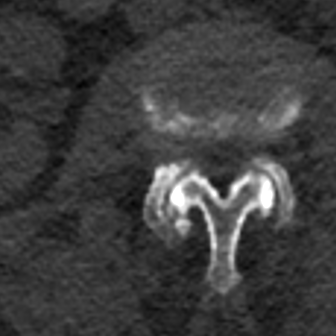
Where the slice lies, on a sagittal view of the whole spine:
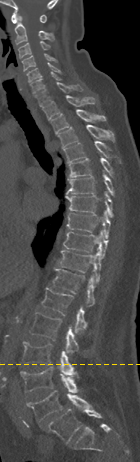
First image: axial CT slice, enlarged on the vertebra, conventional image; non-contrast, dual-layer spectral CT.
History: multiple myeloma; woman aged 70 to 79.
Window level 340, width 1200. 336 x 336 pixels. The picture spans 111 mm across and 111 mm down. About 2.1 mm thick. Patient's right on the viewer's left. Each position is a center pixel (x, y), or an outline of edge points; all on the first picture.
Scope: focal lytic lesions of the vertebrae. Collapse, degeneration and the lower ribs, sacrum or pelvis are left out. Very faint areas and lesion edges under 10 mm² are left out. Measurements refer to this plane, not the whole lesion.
Levels in the slice: L2 and L3.
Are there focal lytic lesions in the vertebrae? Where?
No lytic lesion is recorded on this cut.